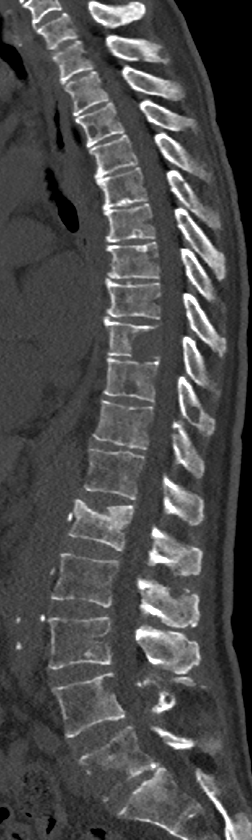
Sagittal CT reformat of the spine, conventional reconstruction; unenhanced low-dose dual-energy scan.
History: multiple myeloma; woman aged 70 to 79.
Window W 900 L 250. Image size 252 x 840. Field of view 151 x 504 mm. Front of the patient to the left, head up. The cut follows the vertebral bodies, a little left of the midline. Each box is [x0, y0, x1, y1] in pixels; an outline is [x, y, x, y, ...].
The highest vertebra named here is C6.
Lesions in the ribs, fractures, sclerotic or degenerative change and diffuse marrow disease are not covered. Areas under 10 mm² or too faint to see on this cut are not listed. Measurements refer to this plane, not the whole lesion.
Levels shown: C6 to L5.
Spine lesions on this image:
Focal osteolytic lesion, 6 x 4 mm, at [78, 101, 86, 107]. 7 x 5 mm focal osteolytic lesion, seen as 2 separate areas, of which the first was measured, [89, 125, 97, 136] and [102, 126, 107, 133]. 11 x 5 mm focal osteolytic lesion, at [105, 159, 120, 169]. 8 x 6 mm focal osteolytic lesion, at [113, 180, 125, 189]. 5 x 3 mm focal osteolytic lesion, at [131, 264, 137, 270]. 11 x 7 mm focal osteolytic lesion, at [116, 292, 127, 308]. Focal osteolytic lesion, 26 x 13 mm, outline [160, 325, 167, 325, 169, 328, 168, 333, 159, 341, 148, 345, 144, 351, 134, 353, 128, 335, 131, 334, 134, 337, 139, 332, 146, 332]. 10 x 8 mm focal osteolytic lesion, at [120, 381, 136, 393]. 11 x 7 mm focal osteolytic lesion, at [89, 468, 106, 479]. 5 x 3 mm focal osteolytic lesion, at [109, 465, 116, 470]. 8 x 6 mm focal osteolytic lesion, at [71, 707, 81, 720]. 10 x 6 mm focal osteolytic lesion, at [102, 677, 112, 691]. Focal osteolytic lesion, 23 x 12 mm, at [91, 762, 127, 783].
Total: 13 focal osteolytic lesions. Largest: 26 x 13 mm.